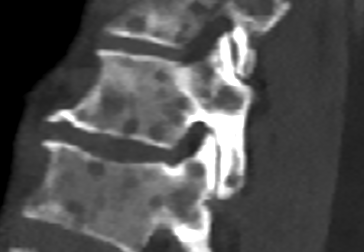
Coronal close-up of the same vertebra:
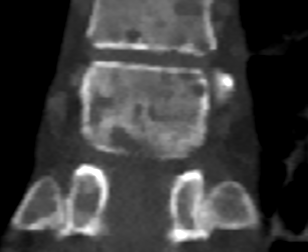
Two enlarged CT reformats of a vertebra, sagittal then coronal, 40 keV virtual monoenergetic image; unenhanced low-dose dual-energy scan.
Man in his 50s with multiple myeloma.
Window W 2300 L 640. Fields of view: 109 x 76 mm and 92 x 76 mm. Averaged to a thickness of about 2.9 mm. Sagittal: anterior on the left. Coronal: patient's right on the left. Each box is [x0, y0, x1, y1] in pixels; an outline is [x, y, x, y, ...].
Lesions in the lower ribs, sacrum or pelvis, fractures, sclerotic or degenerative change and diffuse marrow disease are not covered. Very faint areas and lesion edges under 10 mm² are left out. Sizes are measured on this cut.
Region: thoracic spine.
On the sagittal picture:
5 mm lytic lesion, at [127, 19, 143, 30].
8 mm lytic lesion, at [104, 88, 122, 112].
6 mm lytic lesion, at [123, 119, 138, 132].
4 mm lytic lesion, at [149, 125, 161, 138].
8 mm lytic lesion, at [165, 97, 187, 120].
8 mm lytic lesion, at [68, 202, 86, 223].
5 mm lytic lesion, at [87, 162, 103, 175].
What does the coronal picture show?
4 mm lytic lesion, at [126, 30, 140, 40].
Partly shown lytic lesion, at [174, 0, 202, 14].
6 mm lytic lesion, at [93, 98, 111, 107].
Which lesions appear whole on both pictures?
Sagittal [165, 97, 187, 120] matches coronal [93, 98, 111, 107]; AP 7 mm, transverse 6 mm, craniocaudal 7 mm.